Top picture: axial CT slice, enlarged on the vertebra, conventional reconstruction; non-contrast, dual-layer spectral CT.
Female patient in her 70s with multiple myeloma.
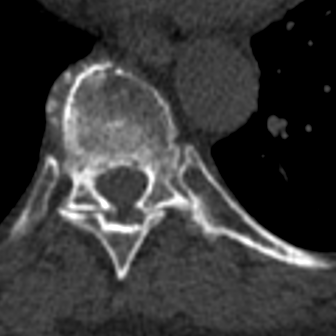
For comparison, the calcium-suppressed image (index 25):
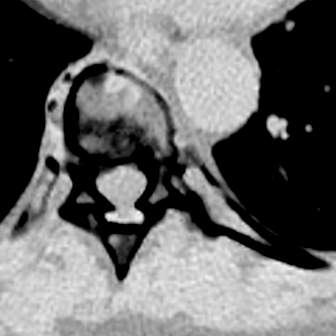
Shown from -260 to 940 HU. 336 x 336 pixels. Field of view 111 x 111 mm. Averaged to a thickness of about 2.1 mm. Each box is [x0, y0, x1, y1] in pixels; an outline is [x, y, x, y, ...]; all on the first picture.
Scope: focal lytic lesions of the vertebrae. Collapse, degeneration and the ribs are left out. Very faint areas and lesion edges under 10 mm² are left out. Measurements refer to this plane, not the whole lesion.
Region: thoracic spine.
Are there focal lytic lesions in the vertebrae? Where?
Focal osteolytic lesion, 0.8 x 0.5 cm, at [104, 76, 125, 91].
Summary: one focal osteolytic lesion.